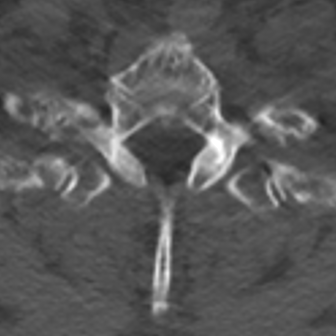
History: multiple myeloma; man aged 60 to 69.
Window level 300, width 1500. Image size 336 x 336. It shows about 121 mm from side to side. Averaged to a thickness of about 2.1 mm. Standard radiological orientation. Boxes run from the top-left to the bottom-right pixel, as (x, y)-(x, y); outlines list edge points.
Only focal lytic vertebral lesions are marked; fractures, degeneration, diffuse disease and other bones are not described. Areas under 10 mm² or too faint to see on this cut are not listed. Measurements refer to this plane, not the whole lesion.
Axial CT of the spine, zoomed in, conventional image; low-dose, no contrast.
Region: cervical and thoracic spine.
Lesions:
1.1 x 0.4 cm lytic lesion, at (123, 60)-(147, 86).
0.5 x 0.3 cm lytic lesion, at (188, 112)-(201, 122).